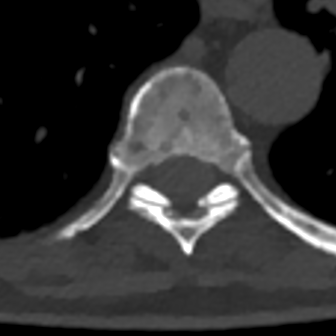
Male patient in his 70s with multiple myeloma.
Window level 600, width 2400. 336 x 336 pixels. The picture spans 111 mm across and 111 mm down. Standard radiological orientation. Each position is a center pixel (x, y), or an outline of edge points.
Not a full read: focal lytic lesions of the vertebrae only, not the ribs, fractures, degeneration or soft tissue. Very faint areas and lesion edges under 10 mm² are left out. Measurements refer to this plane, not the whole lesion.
Axial CT slice, enlarged on the vertebra, monoenergetic 40 keV image; low-dose, no contrast.
Region: thoracic spine.
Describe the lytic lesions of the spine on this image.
No focal lytic lesion is marked on this image.